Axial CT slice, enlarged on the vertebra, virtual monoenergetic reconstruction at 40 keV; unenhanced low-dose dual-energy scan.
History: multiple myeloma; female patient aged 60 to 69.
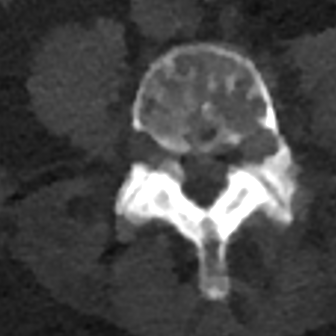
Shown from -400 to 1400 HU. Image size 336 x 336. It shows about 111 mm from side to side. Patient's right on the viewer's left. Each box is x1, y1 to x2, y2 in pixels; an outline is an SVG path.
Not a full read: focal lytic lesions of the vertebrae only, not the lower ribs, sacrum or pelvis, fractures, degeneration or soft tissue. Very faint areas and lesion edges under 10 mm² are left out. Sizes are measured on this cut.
The slice lies in the lumbar spine.
The vertebra's cross-section is at x1=125 y1=46 x2=292 y2=296.
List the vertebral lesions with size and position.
[{"label": "focal lytic lesion", "size": "6 by 4 mm", "location": "x1=143 y1=99 x2=156 y2=113"},
{"label": "focal lytic lesion", "size": "35 by 18 mm", "location": "in 2 parts (size of the first), outline M179 55L203 58L204 80L209 93L220 82L224 85V93L229 96L234 83L248 74L251 85L245 97L253 99L258 96L266 107L263 114L255 118L256 125L249 131H237L217 112L216 106L208 98L200 103L193 88L199 72L191 66L185 74H179L175 70V59Z and x1=199 y1=127 x2=215 y2=140"}]